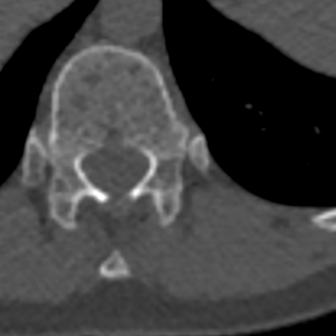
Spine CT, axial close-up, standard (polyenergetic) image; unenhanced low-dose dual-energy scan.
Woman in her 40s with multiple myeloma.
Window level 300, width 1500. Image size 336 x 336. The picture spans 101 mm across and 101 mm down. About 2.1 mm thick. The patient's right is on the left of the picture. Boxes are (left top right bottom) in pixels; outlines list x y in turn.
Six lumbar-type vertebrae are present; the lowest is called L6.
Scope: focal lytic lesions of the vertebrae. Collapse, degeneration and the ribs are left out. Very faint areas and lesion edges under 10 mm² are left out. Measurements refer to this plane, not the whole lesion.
The slice lies in the thoracic spine.
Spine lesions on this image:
Lytic lesion, 5 by 4 mm, at (72 95 87 110).
Lytic lesion, 5 by 4 mm, at (83 72 100 84).